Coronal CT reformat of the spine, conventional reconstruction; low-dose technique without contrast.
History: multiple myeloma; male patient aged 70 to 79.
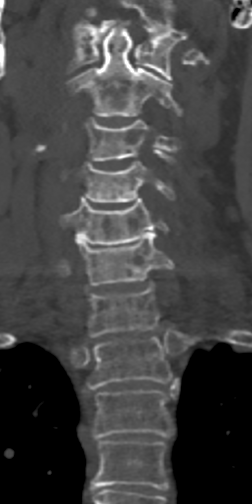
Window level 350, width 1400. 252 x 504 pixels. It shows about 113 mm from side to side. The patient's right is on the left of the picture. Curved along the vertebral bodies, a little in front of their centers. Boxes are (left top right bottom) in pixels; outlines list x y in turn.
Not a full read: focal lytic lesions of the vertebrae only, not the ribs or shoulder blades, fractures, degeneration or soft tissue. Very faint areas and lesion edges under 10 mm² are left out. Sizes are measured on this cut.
Vertebrae in view: C1 to T4.
Lesions:
[{"label": "focal osteolytic lesion", "size": "6 by 5 mm", "location": "(119 81 130 92)"},
{"label": "focal osteolytic lesion", "size": "6 by 4 mm", "location": "(92 128 101 139)"},
{"label": "focal osteolytic lesion", "size": "9 by 6 mm", "location": "(125 130 142 143)"},
{"label": "focal osteolytic lesion", "size": "5 by 4 mm", "location": "(101 219 112 228)"},
{"label": "focal osteolytic lesion", "size": "6 by 5 mm", "location": "(127 217 139 228)"},
{"label": "focal osteolytic lesion", "size": "7 by 4 mm", "location": "(128 255 143 264)"},
{"label": "focal osteolytic lesion", "size": "6 by 4 mm", "location": "(95 317 104 330)"},
{"label": "focal osteolytic lesion", "size": "6 by 4 mm", "location": "(97 301 107 312)"},
{"label": "focal osteolytic lesion", "size": "7 by 4 mm", "location": "(138 294 148 307)"},
{"label": "focal osteolytic lesion", "size": "4 by 3 mm", "location": "(138 345 145 353)"},
{"label": "focal osteolytic lesion", "size": "6 by 5 mm", "location": "(155 364 166 374)"},
{"label": "focal osteolytic lesion", "size": "9 by 7 mm", "location": "(144 446 159 463)"},
{"label": "focal osteolytic lesion", "size": "partly visible", "location": "(141 499 157 503)"}]